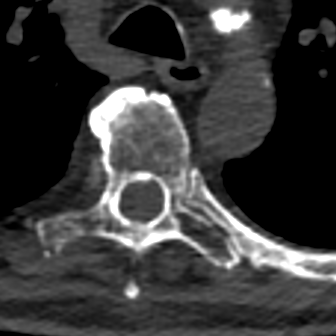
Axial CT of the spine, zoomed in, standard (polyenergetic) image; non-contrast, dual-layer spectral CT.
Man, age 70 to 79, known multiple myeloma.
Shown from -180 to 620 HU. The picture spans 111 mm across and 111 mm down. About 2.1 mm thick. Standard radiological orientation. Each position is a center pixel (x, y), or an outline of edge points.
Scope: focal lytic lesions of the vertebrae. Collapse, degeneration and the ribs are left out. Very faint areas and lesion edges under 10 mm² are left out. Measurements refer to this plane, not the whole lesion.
Region: thoracic spine.
Level: T5.
Recorded lesions:
No lytic lesion was outlined on this cut.